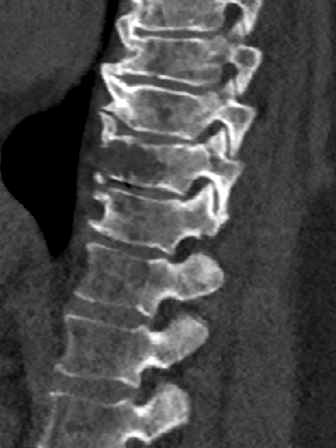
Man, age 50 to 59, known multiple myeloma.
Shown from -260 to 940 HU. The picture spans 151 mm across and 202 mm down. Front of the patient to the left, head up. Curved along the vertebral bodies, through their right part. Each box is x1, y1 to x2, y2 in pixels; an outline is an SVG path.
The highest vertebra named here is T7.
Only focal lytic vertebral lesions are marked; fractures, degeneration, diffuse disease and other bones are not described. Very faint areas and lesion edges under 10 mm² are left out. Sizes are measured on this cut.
Sagittal CT reformat of the spine, standard (polyenergetic) image; low-dose technique without contrast.
Levels shown: T7 to L2.
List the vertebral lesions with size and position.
- 0.9 x 0.4 cm lytic lesion, at x1=148 y1=61 x2=166 y2=71.
- 0.7 x 0.6 cm lytic lesion, at x1=158 y1=108 x2=170 y2=122.
- 2.8 x 1.6 cm lytic lesion, outline M113 141L124 143L127 149L135 144L148 152L149 157L166 166L161 172L162 177L146 178L137 174L124 177L109 170L108 149Z; about 10 HU inside.
- 0.5 x 0.3 cm lytic lesion, at x1=115 y1=201 x2=123 y2=210.
- 1.0 x 0.5 cm lytic lesion, at x1=108 y1=281 x2=123 y2=300; about 30 HU inside.
- 1.0 x 0.8 cm lytic lesion, at x1=130 y1=262 x2=149 y2=280; about 50 HU inside.
- Partly shown lytic lesion, at x1=50 y1=429 x2=58 y2=447.